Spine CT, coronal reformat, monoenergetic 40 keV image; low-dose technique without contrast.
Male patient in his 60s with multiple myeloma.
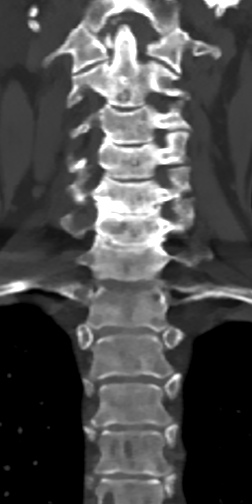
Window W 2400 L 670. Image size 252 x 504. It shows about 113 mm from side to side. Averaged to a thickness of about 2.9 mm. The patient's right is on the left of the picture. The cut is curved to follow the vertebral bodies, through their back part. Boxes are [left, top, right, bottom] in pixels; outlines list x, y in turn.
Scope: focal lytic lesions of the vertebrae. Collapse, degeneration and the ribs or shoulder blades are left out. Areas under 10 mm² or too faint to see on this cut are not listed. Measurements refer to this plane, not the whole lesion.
Vertebrae in view: C1 to T5.
Recorded lesions:
- Focal lytic lesion, 8 x 3 mm, at [124, 441, 131, 457].
- Focal lytic lesion, partly visible, at [103, 492, 114, 503].